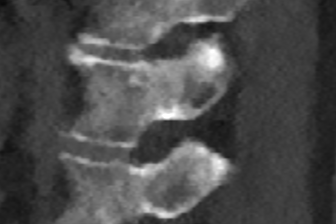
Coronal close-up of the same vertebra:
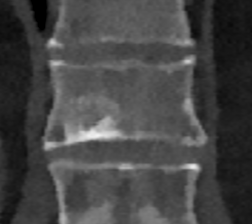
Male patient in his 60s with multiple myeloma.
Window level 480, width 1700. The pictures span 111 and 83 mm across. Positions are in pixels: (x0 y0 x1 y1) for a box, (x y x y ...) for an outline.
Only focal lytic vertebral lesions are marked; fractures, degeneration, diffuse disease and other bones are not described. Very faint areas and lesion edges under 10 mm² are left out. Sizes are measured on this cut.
Sagittal and coronal CT close-ups of one vertebra, 40 keV virtual monoenergetic image; low-dose, no contrast.
Thoracic and lumbar spine.
Centered on T12. Neighbors in view: T11 and L1.
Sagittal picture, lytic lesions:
8 x 6 mm focal osteolytic lesion, at (105 124 129 141).
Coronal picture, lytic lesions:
5 x 4 mm focal osteolytic lesion, at (52 125 64 141). 13 x 8 mm focal osteolytic lesion, at (65 175 90 210). 5 x 4 mm focal osteolytic lesion, at (118 182 129 195).
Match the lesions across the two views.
The lesion at (105 124 129 141) (sagittal) is the one at (52 125 64 141) (coronal): 8 mm front to back, 4 mm side to side, 6 mm tall.